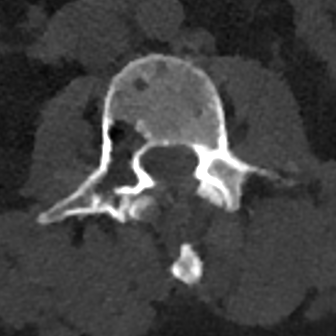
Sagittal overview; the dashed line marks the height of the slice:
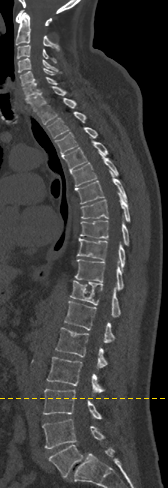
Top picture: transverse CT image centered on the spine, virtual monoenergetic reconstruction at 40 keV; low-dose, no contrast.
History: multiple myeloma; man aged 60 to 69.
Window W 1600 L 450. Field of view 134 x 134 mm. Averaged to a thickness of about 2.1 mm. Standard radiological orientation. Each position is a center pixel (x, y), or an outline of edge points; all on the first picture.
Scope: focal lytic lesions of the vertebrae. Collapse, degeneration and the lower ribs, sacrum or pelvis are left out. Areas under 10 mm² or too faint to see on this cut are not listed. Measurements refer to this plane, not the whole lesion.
Levels in the slice: L2 and L3.
Findings:
- 31 x 16 mm lytic lesion, outline (116, 120) (123, 120) (132, 125) (141, 134) (145, 143) (131, 152) (128, 161) (136, 181) (132, 185) (116, 185) (112, 188) (111, 194) (105, 196) (101, 190) (95, 191) (94, 188) (96, 184) (102, 182) (110, 169) (112, 162) (110, 128).
- 6 x 4 mm lytic lesion, at center (141, 84).